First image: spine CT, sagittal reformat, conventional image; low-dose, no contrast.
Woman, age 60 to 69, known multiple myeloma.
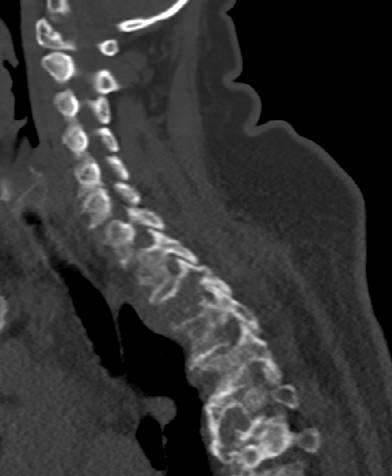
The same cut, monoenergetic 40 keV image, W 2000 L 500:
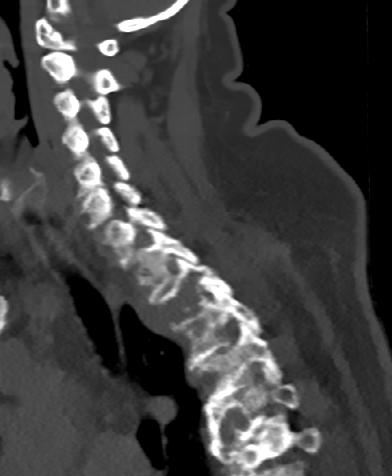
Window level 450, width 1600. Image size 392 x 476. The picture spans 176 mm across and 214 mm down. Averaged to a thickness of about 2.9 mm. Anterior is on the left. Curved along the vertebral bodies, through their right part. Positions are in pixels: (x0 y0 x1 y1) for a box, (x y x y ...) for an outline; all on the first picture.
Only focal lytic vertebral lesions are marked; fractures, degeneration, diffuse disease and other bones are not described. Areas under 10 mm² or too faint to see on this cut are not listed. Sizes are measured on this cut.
The image shows C1 to T6.
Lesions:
| Label | Size on this cut | Position |
|---|---|---|
| lytic lesion | 5 by 4 mm | (141 284 151 294) |
| lytic lesion | 20 by 12 mm, mean about 70 HU | outline (190 273 198 274 194 285 198 293 197 307 186 307 178 310 169 306 167 303 177 295 180 290 180 284) |
| lytic lesion | 9 by 7 mm | (187 319 205 334) |
| lytic lesion | 5 by 3 mm | (215 330 225 336) |
| lytic lesion | 15 by 10 mm, mean about 70 HU | outline (232 410 240 412 248 420 248 423 242 428 235 427 233 429 233 438 224 440 221 437 221 419) |